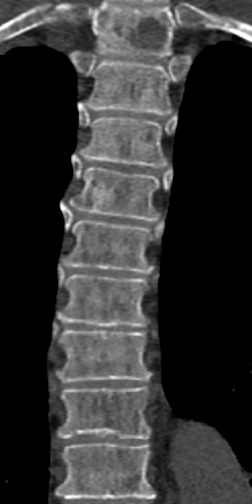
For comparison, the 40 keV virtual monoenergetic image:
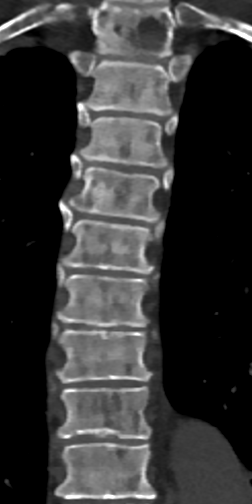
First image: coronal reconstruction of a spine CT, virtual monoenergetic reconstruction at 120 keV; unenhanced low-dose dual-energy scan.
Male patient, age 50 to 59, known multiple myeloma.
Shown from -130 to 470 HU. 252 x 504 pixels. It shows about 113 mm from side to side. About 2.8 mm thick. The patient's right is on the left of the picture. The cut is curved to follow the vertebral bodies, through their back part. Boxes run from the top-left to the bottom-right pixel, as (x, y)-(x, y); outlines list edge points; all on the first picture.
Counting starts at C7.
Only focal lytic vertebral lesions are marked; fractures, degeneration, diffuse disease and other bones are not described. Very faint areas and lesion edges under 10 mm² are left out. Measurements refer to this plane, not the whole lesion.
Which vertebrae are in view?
Vertebrae in view: C7 to T9.
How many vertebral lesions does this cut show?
Eight focal lytic lesions.
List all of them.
- Focal lytic lesion, 17 by 14 mm, at (132, 16)-(165, 49).
- Focal lytic lesion, 4 by 4 mm, at (120, 146)-(129, 154).
- Focal lytic lesion, 12 by 6 mm, seen as 2 separate areas, of which the first was measured, (114, 181)-(131, 203) and (85, 191)-(94, 206).
- Focal lytic lesion, 5 by 2 mm, at (126, 364)-(131, 374).
- Focal lytic lesion, 9 by 6 mm, seen as 2 separate areas, of which the first was measured, (101, 394)-(120, 408) and (105, 419)-(112, 426).
- Focal lytic lesion, 8 by 2 mm, at (134, 412)-(139, 430).
- Focal lytic lesion, 6 by 4 mm, at (116, 449)-(127, 457).
- Focal lytic lesion, 9 by 6 mm, at (124, 475)-(139, 490).